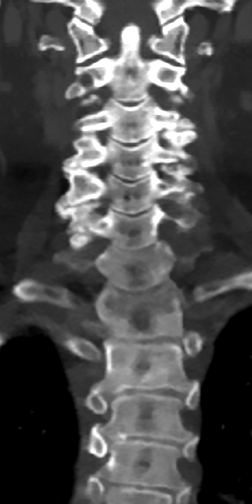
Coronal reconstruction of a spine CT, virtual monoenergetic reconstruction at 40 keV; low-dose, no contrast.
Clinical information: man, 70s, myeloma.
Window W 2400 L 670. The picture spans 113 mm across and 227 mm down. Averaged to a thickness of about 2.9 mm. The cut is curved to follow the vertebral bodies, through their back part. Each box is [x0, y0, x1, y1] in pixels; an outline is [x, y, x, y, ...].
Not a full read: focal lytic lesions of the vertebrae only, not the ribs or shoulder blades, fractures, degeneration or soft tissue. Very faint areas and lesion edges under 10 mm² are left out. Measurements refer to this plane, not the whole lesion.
Levels shown: C1 to T5.
Levels:
C1: [37, 18, 212, 63]; C2: [66, 25, 190, 101]; C3: [74, 96, 193, 142]; C4: [63, 131, 195, 179]; C5: [57, 165, 203, 213]; C6: [57, 193, 200, 250]; C7: [55, 234, 194, 290]; T1: [96, 282, 182, 339]; T2: [102, 341, 188, 392]; T3: [105, 394, 188, 441]; T4: [102, 440, 182, 488]; T5: [107, 488, 171, 503]
Spine lesions on this image:
No lytic lesion is recorded on this cut.